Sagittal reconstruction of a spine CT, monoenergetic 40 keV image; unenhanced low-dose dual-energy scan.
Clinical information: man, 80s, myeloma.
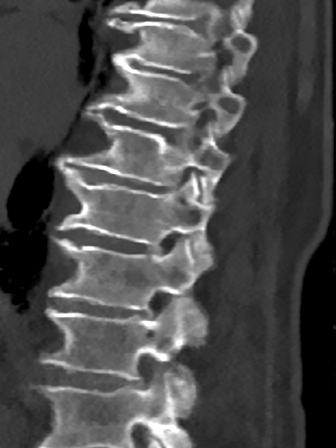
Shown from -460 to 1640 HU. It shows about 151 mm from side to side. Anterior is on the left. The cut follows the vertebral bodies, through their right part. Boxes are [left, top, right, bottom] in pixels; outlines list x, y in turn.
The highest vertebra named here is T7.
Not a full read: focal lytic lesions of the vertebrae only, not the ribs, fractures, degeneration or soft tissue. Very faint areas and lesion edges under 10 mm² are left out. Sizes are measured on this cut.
The image shows T7 to L2.
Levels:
T7: [114, 0, 253, 21]
T8: [107, 10, 256, 80]
T9: [92, 58, 245, 135]
T10: [67, 114, 230, 201]
T11: [59, 163, 212, 269]
T12: [50, 239, 206, 344]
L1: [40, 299, 195, 413]
L2: [38, 371, 192, 447]
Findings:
- Focal osteolytic lesion, 0.7 x 0.6 cm, at [187, 210, 199, 223].